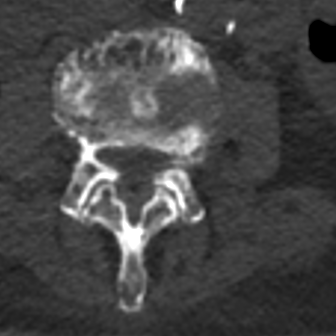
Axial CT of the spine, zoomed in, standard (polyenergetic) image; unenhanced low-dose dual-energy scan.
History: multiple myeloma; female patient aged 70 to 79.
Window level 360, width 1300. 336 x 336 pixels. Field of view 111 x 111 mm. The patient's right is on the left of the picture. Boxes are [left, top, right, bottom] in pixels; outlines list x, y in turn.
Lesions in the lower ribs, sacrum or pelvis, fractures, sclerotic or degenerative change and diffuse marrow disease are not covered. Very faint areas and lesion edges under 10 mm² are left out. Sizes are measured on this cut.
Lumbar spine.
Recorded lesions:
12 by 10 mm focal lytic lesion, seen as 3 separate areas, of which the first was measured, [106, 39, 139, 68], [72, 116, 98, 124] and [146, 46, 160, 62].
Summary: one focal lytic lesion.